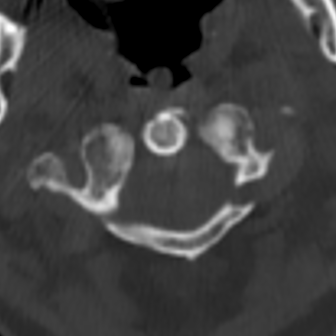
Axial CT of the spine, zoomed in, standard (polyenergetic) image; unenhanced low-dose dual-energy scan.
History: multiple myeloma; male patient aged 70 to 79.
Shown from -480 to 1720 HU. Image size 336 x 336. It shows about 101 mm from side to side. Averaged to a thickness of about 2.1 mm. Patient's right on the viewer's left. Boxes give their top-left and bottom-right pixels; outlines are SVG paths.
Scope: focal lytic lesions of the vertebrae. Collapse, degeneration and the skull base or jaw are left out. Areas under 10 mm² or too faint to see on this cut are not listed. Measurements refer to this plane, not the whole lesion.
Levels in the slice: C1 and C2.
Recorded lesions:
No focal lytic lesion is marked on this image.